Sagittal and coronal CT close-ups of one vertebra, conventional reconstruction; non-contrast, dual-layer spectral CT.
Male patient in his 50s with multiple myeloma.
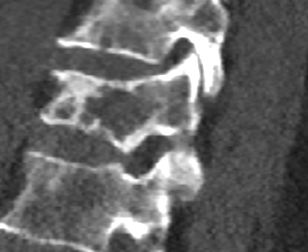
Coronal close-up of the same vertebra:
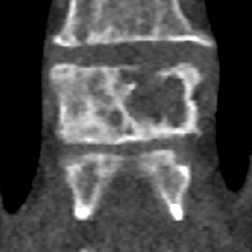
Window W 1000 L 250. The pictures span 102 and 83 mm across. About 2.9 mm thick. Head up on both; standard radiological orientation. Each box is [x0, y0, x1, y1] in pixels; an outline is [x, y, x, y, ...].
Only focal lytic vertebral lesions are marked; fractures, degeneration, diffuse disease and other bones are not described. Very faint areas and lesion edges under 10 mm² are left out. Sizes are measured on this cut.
Region: thoracic and lumbar spine.
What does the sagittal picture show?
Focal lytic lesion, 4 x 3 mm, at [100, 37, 111, 47]. Focal lytic lesion, 8 x 4 mm, at [120, 26, 141, 43]. Focal lytic lesion, partly shown, at [121, 0, 152, 12]. Focal lytic lesion, 26 x 15 mm, at [82, 87, 158, 136]. Focal lytic lesion, 17 x 9 mm, at [55, 174, 104, 204].
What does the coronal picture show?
Partly shown focal lytic lesion, at [75, 0, 89, 40]. 6 x 4 mm focal lytic lesion, at [140, 16, 151, 34]. Focal lytic lesion, 8 x 5 mm, at [87, 74, 104, 98]. 5 x 4 mm focal lytic lesion, at [109, 112, 122, 126]. 24 x 16 mm focal lytic lesion, at [129, 71, 184, 125].
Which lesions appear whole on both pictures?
The lesion at [100, 37, 111, 47] (sagittal) is the one at [140, 16, 151, 34] (coronal): 4 mm front to back, 4 mm side to side, 6 mm tall.
Sagittal [82, 87, 158, 136] matches coronal [129, 71, 184, 125]; AP 25 mm, transverse 18 mm, craniocaudal 18 mm.